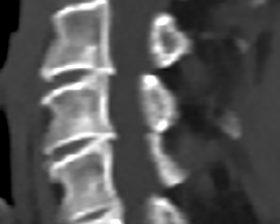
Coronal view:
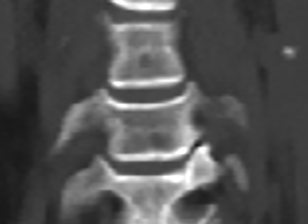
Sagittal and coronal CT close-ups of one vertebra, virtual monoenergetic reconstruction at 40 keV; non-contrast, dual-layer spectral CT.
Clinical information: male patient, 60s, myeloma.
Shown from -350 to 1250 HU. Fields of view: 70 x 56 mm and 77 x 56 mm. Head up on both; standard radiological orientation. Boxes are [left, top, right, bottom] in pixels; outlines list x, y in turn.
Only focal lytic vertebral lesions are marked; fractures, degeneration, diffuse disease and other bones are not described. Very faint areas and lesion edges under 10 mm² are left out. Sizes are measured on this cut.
Region: cervical spine.
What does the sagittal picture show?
No lytic lesion is recorded on this cut.
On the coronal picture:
No lytic lesion was outlined on this cut.